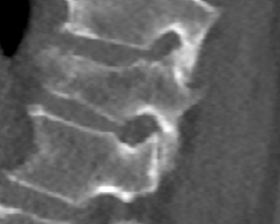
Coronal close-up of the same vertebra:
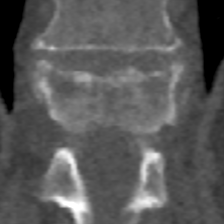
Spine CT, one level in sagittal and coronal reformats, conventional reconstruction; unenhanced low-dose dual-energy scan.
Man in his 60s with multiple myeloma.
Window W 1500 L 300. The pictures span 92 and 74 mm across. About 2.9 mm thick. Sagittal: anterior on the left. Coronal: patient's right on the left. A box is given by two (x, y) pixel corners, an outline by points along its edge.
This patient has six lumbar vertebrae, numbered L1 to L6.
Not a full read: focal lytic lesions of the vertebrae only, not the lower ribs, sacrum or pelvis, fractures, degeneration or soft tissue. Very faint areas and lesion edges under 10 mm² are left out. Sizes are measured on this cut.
Region: thoracic and lumbar spine.
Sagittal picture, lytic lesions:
Focal osteolytic lesion, 12 by 6 mm, in 2 parts (size of the first), (106, 69)-(142, 88) and (84, 88)-(107, 105).
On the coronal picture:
Focal osteolytic lesion, 10 by 5 mm, at (48, 74)-(77, 95).